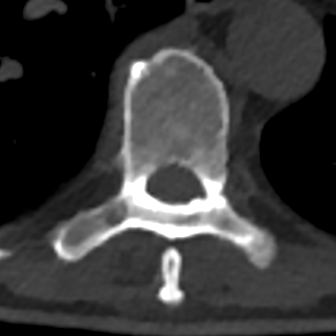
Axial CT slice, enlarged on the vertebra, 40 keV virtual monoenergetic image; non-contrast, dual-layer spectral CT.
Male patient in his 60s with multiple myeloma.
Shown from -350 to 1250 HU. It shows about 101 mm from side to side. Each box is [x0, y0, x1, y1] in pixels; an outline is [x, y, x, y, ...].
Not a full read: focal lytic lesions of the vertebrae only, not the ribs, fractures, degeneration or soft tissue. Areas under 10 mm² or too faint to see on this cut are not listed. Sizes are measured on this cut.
Region: thoracic spine.
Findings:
No lytic lesion is recorded on this cut.